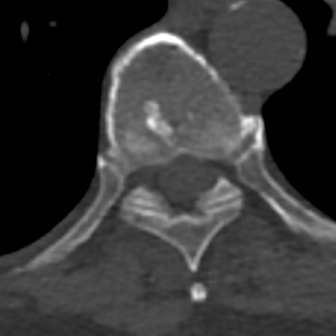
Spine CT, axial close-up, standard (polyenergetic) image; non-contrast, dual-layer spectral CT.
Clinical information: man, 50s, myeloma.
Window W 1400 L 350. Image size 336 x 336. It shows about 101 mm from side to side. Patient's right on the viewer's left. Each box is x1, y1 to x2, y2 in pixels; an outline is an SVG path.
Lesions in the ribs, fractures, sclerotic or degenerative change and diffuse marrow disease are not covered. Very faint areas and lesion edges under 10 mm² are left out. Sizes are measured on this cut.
Region: thoracic spine.
The vertebra's cross-section is at x1=106 y1=33 x2=249 y2=270.
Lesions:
| Finding | Size | Location |
|---|---|---|
| lytic lesion | 1.2 x 1.0 cm, about 70 HU inside | outline M160 45L167 48L174 71L172 78L167 81L142 79L141 64L147 52L156 51Z |